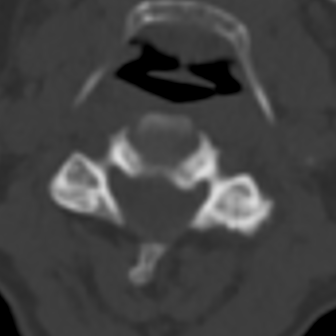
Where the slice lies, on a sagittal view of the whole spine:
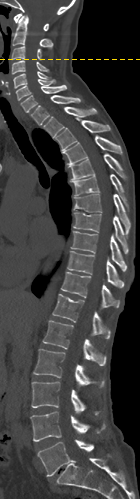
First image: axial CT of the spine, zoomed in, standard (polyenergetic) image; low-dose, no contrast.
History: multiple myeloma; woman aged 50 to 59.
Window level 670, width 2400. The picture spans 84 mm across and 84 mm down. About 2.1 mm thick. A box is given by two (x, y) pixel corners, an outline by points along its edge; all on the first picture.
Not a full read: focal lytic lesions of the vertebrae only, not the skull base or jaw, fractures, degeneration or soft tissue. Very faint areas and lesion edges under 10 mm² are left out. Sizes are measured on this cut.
The slice cuts parts of C3 and C4.
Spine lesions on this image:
No lytic lesion is recorded on this cut.